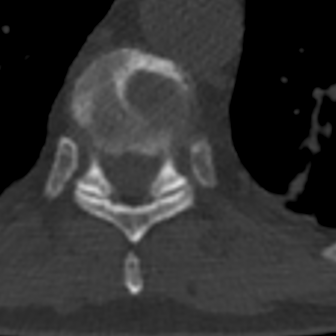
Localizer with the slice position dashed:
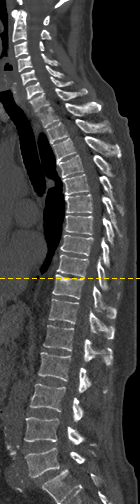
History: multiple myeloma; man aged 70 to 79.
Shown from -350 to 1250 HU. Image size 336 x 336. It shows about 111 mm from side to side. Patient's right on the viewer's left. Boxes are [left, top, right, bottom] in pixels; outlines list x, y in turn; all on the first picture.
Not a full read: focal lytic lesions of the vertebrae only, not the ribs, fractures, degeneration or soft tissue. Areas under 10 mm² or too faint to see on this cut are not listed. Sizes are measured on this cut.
Top picture: spine CT, axial close-up, monoenergetic 80 keV image; low-dose, no contrast.
Levels in the slice: T8, T9 and T10.
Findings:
No lytic lesion is recorded on this cut.